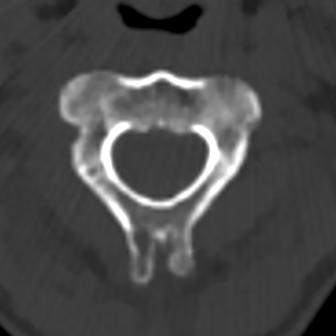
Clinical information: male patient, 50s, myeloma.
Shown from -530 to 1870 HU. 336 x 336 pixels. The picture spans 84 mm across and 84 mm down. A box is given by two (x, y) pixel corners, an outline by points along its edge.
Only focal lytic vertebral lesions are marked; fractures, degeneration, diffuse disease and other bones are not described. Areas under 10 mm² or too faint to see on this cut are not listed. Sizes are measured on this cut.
Axial CT slice, enlarged on the vertebra, virtual monoenergetic reconstruction at 40 keV; unenhanced low-dose dual-energy scan.
Level: C2.
The vertebra's cross-section is at (60, 71)-(260, 281).
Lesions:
- 0.6 x 0.3 cm lytic lesion, at (93, 123)-(106, 148).
- 1.1 x 0.3 cm lytic lesion, in 2 parts (size of the first), outline (157, 82) (168, 82) (172, 89) (193, 93) (194, 101) (189, 105) (172, 92) (163, 94) (157, 91) and (123, 89)-(147, 106).